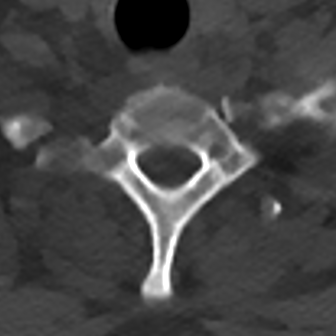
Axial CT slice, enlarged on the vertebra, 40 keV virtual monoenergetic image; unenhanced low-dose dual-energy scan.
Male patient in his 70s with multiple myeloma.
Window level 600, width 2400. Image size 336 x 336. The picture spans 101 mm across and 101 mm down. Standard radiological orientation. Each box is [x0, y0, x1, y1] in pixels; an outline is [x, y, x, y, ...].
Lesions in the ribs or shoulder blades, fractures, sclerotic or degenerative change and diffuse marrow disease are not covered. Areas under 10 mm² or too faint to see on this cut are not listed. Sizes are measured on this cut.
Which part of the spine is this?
Region: cervical and thoracic spine.
The vertebra's cross-section is at [36, 109, 257, 297].
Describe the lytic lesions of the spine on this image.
No lytic lesion was outlined on this cut.